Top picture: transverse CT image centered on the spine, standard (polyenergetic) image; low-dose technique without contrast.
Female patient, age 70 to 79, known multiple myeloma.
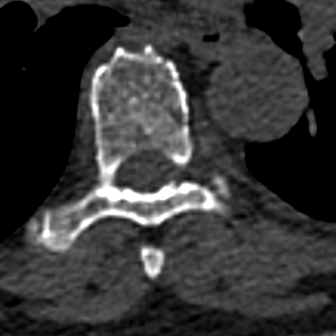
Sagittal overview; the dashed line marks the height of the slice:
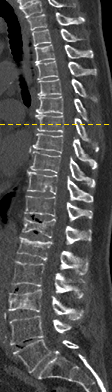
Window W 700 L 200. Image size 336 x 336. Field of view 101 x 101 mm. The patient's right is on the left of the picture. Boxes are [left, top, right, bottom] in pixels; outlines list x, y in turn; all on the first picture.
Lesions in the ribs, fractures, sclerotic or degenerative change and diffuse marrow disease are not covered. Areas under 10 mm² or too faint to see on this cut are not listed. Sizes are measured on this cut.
The slice cuts parts of T6 and T7.
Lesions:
12 x 5 mm osteolytic lesion, outline [132, 63, 144, 64, 150, 68, 150, 73, 138, 75, 134, 70, 131, 77, 122, 83, 119, 82, 112, 73]; mean about 60 HU. 7 x 3 mm osteolytic lesion, at [167, 107, 186, 124].
Total: two osteolytic lesions. Largest: 12 x 5 mm.